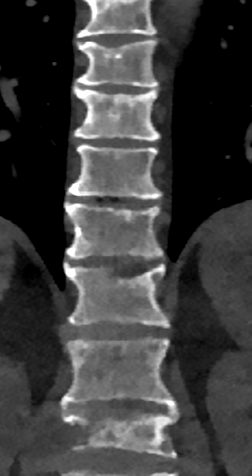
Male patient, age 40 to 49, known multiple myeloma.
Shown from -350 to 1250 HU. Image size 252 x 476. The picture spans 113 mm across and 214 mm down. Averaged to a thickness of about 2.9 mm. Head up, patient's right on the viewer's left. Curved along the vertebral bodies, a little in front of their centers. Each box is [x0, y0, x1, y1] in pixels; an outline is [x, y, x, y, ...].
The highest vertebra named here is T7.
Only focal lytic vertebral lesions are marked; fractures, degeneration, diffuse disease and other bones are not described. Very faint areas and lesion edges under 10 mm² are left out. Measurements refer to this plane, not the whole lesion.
Coronal CT reformat of the spine, monoenergetic 40 keV image; unenhanced low-dose dual-energy scan.
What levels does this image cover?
Vertebrae in view: T7 to L2.
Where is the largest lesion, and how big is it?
12 by 8 mm osteolytic lesion, at [75, 422, 94, 444].
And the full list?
8 by 5 mm osteolytic lesion, at [135, 14, 145, 29].
4 by 3 mm osteolytic lesion, at [103, 99, 110, 106].
8 by 5 mm osteolytic lesion, at [137, 152, 147, 167].
4 by 3 mm osteolytic lesion, at [153, 274, 159, 281].
12 by 8 mm osteolytic lesion, at [75, 422, 94, 444].
6 by 4 mm osteolytic lesion, at [159, 442, 169, 452].